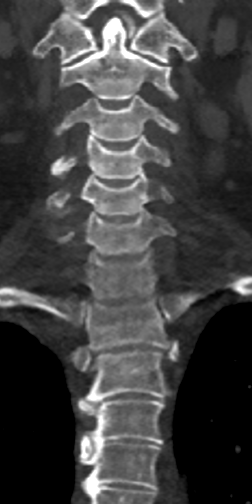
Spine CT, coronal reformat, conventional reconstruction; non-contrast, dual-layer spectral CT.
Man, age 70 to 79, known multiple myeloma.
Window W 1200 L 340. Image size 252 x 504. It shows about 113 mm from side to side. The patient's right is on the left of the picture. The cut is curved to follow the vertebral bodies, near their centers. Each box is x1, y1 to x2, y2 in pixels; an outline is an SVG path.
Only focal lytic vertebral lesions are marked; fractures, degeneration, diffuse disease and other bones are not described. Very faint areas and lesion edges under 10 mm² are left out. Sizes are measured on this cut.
The image shows C1 to T5.
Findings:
No focal lytic lesion is marked on this image.